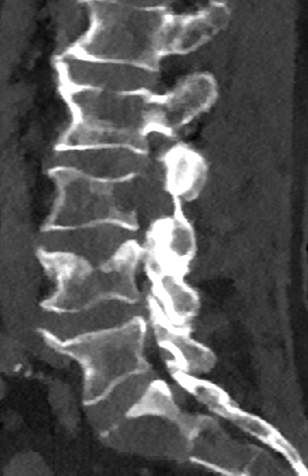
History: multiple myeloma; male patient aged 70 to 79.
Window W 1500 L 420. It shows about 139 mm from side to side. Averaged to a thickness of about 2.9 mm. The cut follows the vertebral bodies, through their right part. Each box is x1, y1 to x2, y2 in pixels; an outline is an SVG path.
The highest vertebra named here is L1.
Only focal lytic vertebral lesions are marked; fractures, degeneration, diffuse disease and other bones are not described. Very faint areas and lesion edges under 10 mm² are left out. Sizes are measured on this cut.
Spine CT, sagittal reformat, virtual monoenergetic reconstruction at 40 keV; low-dose technique without contrast.
Levels shown: L1 to L5.
Findings:
| Label | Size on this cut | Position |
|---|---|---|
| focal lytic lesion | 16 x 9 mm | outline M129 18L134 23L146 25L141 28L146 40L143 43L144 47L140 50H136L133 47L135 44L133 41V34L126 29L124 23Z |
| focal lytic lesion | 9 x 6 mm | x1=73 y1=91 x2=92 y2=105 |
| focal lytic lesion | 23 x 16 mm | seen as 2 separate areas, of which the first was measured, outline M105 90L116 93L115 97L119 100L127 99L131 105L135 99L140 98L141 111L144 113L136 126L118 128L113 125L112 121L101 119L98 116L94 104Z and x1=104 y1=136 x2=115 y2=142 |
| focal lytic lesion | 19 x 7 mm | seen as 2 separate areas, of which the first was measured, x1=57 y1=203 x2=94 y2=223 and outline M74 181L79 182L83 188L88 190L87 193L80 196L82 202L79 207H76L72 202H66L72 199V195L66 193L65 188L71 186Z |
| focal lytic lesion | 16 x 11 mm | x1=112 y1=180 x2=136 y2=211 |
| focal lytic lesion | 24 x 11 mm | outline M97 270L103 273L117 272L120 280L108 290H102L97 283H94L89 288L91 293L89 299L81 304L75 302L73 300L75 292L68 290L69 284L80 285L92 272Z |
| focal lytic lesion | 15 x 12 mm | x1=105 y1=346 x2=134 y2=375 |